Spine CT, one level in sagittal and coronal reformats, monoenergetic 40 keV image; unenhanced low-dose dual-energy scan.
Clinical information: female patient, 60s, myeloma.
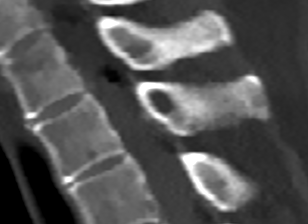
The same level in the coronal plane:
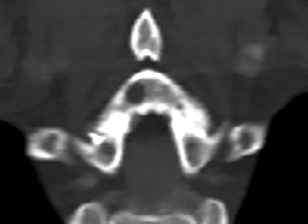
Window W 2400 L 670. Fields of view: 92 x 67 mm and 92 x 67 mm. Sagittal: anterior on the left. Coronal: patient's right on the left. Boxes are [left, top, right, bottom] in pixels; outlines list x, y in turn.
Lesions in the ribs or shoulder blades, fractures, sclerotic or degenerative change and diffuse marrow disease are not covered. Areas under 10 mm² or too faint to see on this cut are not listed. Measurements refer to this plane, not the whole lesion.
The pictures show the cervical and thoracic spine.
The pictures are centered on T2. Also in view: C7, T1, T3 and T4.
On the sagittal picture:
| Label | Size on this cut | Position |
|---|---|---|
| osteolytic lesion | 7 mm | [152, 92, 170, 111] |
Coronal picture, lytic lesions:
| Finding | Size | Location |
|---|---|---|
| osteolytic lesion | 6 mm | [128, 85, 143, 102] |
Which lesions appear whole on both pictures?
Sagittal [152, 92, 170, 111] matches coronal [128, 85, 143, 102]; AP 6 mm, transverse 5 mm, craniocaudal 6 mm.